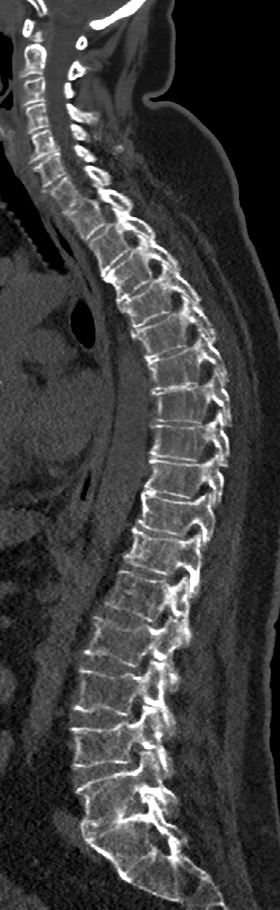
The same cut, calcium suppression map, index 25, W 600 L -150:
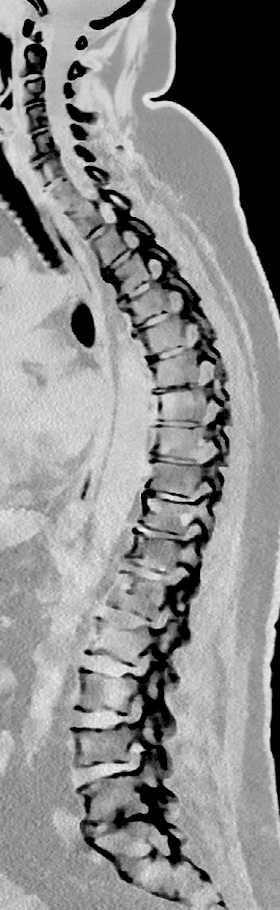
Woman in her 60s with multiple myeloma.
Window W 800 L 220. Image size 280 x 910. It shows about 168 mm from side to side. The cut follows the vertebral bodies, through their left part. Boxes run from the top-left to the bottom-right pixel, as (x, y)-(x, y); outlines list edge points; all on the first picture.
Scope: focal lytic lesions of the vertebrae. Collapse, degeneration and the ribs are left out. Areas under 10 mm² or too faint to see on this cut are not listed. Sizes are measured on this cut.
Top picture: sagittal reconstruction of a spine CT, standard (polyenergetic) image; unenhanced low-dose dual-energy scan.
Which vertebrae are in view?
Levels shown: C1 to L5.
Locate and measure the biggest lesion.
1.8 x 1.2 cm focal osteolytic lesion, at (134, 296)-(154, 321).
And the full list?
- 0.5 x 0.3 cm focal osteolytic lesion, at (28, 83)-(35, 88).
- 0.9 x 0.4 cm focal osteolytic lesion, at (44, 164)-(51, 178).
- 0.5 x 0.3 cm focal osteolytic lesion, at (63, 197)-(68, 205).
- 0.7 x 0.5 cm focal osteolytic lesion, at (83, 203)-(93, 210).
- 1.8 x 1.2 cm focal osteolytic lesion, at (134, 296)-(154, 321).
- 1.3 x 0.8 cm focal osteolytic lesion, at (162, 395)-(175, 416).
- 1.2 x 0.6 cm focal osteolytic lesion, at (186, 395)-(204, 405).
- 0.9 x 0.6 cm focal osteolytic lesion, at (186, 472)-(196, 486).
- 0.9 x 0.6 cm focal osteolytic lesion, at (181, 513)-(192, 525).
- 0.8 x 0.4 cm focal osteolytic lesion, at (95, 639)-(106, 645).
- 1.5 x 0.7 cm focal osteolytic lesion, at (108, 688)-(129, 706).
- 1.5 x 1.1 cm focal osteolytic lesion, at (81, 733)-(105, 751).
- 0.5 x 0.3 cm focal osteolytic lesion, at (138, 838)-(143, 845).